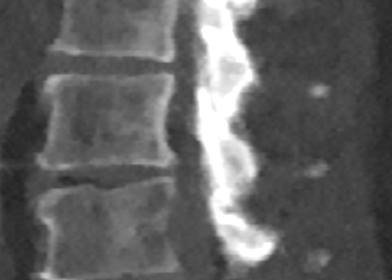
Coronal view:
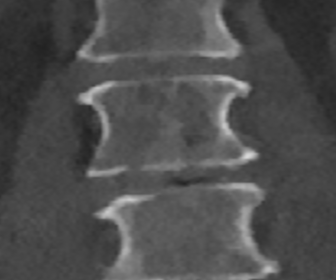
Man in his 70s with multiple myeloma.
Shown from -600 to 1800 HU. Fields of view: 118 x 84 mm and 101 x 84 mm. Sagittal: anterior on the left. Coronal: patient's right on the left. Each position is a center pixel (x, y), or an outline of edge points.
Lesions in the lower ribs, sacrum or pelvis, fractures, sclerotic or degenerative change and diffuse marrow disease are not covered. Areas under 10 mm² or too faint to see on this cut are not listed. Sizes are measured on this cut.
Spine CT, one level in sagittal and coronal reformats, 40 keV virtual monoenergetic image; low-dose, no contrast.
Region: lumbar spine.
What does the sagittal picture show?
- Focal lytic lesion, 10 by 7 mm, outline (77, 113) (95, 116) (95, 130) (90, 145) (74, 139) (70, 134).
- Focal lytic lesion, 4 by 3 mm, at center (108, 136).
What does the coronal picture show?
- Focal lytic lesion, 11 by 9 mm, outline (202, 112) (205, 113) (213, 130) (204, 143) (189, 146) (183, 137) (183, 129) (190, 124) (187, 118) (195, 119).
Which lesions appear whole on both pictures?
Sagittal center (82, 129) matches coronal center (198, 129); AP 8 mm, transverse 9 mm, craniocaudal 10 mm.